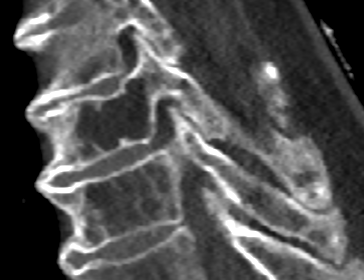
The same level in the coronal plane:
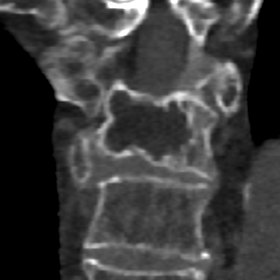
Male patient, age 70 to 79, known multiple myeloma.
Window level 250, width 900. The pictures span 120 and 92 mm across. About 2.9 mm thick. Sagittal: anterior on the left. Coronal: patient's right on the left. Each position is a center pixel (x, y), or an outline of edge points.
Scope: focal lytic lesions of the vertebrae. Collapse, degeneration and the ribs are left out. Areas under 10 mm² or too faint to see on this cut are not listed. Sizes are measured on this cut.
Two enlarged CT reformats of a vertebra, sagittal then coronal, conventional image; low-dose technique without contrast.
Region: thoracic spine.
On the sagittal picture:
| Label | Size on this cut | Position |
|---|---|---|
| osteolytic lesion | 7 x 3 mm | center (89, 72) |
| osteolytic lesion | 32 x 18 mm, mean about -40 HU | outline (139, 79) (145, 81) (147, 102) (144, 135) (122, 136) (114, 148) (102, 148) (94, 143) (92, 152) (83, 155) (81, 150) (85, 146) (83, 139) (78, 137) (81, 106) (90, 104) (99, 111) (109, 100) (125, 95) (130, 82) |
| osteolytic lesion | 19 x 14 mm, mean about -10 HU | center (111, 203) |
| osteolytic lesion | partly shown | center (163, 273) |
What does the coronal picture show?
| Finding | Size | Location |
|---|---|---|
| osteolytic lesion | 29 x 20 mm, mean about -40 HU | outline (119, 92) (149, 107) (175, 104) (185, 116) (191, 136) (175, 153) (168, 152) (159, 158) (135, 144) (123, 149) (111, 148) (107, 131) (115, 121) (112, 99) |
| osteolytic lesion | 12 x 4 mm | center (113, 215) |
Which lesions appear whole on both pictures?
The lesion at center (112, 117) (sagittal) is the one at center (149, 125) (coronal): 23 mm front to back, 28 mm side to side, 25 mm tall.
Sagittal center (111, 203) matches coronal center (113, 215); AP 17 mm, transverse 4 mm, craniocaudal 16 mm.